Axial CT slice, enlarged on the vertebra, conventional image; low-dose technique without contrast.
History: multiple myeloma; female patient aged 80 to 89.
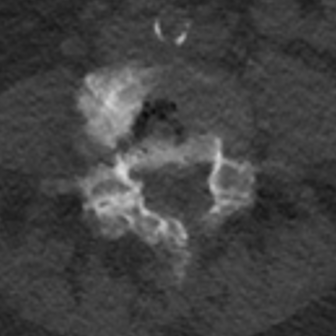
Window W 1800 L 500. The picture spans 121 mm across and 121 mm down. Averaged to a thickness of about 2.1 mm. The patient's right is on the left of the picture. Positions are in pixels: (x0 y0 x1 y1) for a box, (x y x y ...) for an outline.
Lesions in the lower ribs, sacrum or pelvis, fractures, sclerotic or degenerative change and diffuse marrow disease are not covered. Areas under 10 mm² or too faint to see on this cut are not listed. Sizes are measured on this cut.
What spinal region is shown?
Region: lumbar spine.
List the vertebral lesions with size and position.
No focal lytic lesion is marked on this image.